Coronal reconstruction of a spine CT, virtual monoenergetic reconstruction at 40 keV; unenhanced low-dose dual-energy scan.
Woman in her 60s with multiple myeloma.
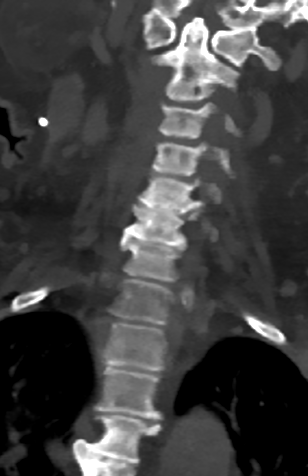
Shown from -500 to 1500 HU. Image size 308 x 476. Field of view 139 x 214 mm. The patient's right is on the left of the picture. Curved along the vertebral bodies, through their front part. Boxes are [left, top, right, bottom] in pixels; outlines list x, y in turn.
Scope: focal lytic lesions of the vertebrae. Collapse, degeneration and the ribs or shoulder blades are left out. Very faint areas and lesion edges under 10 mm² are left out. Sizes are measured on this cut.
The image shows C1 to T5.
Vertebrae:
C1: [143, 8, 281, 70]; C2: [156, 18, 237, 100]; C3: [160, 104, 234, 138]; C4: [152, 144, 229, 175]; C5: [138, 178, 220, 213]; C6: [121, 208, 216, 249]; C7: [122, 242, 176, 280]; T1: [110, 279, 173, 323]; T2: [105, 323, 166, 370]; T3: [99, 370, 161, 418]; T4: [73, 416, 160, 462]; T5: [80, 460, 133, 475]
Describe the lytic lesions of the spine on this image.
| Label | Size on this cut | Position |
|---|---|---|
| focal lytic lesion | 8 by 6 mm | [182, 66, 198, 79] |
| focal lytic lesion | 7 by 5 mm | [180, 152, 190, 165] |